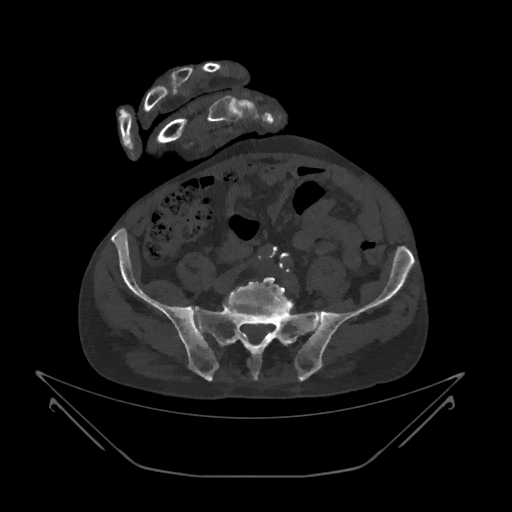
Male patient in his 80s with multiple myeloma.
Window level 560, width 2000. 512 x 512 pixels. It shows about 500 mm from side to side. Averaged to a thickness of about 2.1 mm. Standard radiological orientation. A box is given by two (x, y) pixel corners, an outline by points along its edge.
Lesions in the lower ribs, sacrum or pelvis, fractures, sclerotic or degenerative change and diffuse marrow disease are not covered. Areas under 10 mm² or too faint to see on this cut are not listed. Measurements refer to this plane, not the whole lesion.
Transverse CT image of the body, monoenergetic 40 keV image; non-contrast, dual-layer spectral CT.
Region: lumbar spine.
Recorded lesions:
No focal lytic lesion is marked on this image.